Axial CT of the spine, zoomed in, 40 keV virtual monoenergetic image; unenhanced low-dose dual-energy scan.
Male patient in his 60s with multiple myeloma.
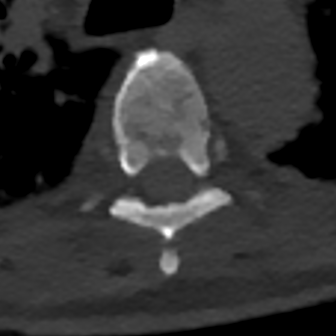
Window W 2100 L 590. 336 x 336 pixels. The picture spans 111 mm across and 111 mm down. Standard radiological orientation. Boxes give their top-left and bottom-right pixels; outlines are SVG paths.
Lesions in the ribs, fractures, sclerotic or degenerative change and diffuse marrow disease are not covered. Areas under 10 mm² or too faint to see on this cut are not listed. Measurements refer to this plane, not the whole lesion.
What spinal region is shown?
Thoracic spine.
Vertebra: x1=110 y1=52 x2=230 y2=237.
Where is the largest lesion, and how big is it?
8 mm osteolytic lesion, in 2 parts (size of the first), x1=158 y1=135 x2=182 y2=154 and x1=124 y1=123 x2=147 y2=140.
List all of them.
8 mm osteolytic lesion, in 2 parts (size of the first), x1=158 y1=135 x2=182 y2=154 and x1=124 y1=123 x2=147 y2=140.
4 mm osteolytic lesion, at x1=201 y1=120 x2=209 y2=131.